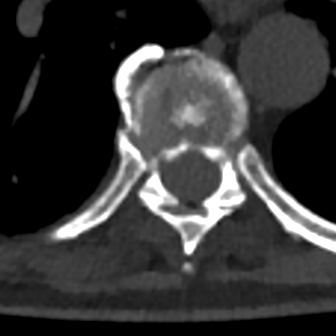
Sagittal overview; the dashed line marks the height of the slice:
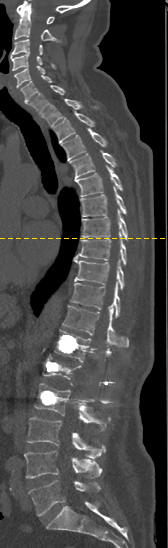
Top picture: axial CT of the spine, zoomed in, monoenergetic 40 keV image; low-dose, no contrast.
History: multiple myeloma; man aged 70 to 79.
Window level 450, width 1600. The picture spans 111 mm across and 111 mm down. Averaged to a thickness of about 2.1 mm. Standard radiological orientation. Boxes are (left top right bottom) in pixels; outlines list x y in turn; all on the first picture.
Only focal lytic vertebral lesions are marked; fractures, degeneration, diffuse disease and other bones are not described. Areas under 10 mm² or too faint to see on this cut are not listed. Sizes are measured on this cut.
Levels in the slice: T7 and T8.
Recorded lesions:
No lytic lesion is recorded on this cut.